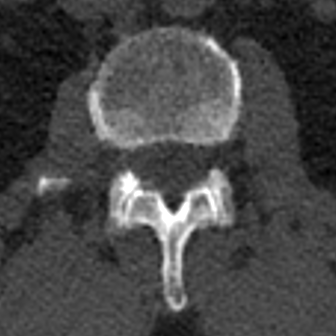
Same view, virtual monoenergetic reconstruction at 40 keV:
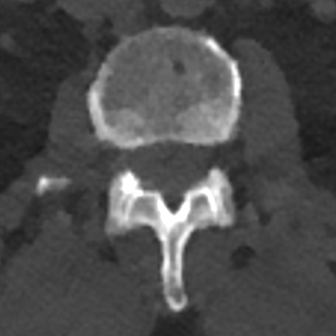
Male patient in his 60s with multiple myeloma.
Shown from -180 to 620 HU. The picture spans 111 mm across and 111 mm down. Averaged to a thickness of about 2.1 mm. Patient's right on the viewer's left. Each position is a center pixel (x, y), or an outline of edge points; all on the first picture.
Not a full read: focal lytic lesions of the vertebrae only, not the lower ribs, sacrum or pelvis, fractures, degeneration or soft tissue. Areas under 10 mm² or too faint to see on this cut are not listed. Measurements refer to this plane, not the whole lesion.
Top picture: axial CT of the spine, zoomed in, virtual monoenergetic reconstruction at 80 keV; non-contrast, dual-layer spectral CT.
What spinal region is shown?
Lumbar spine.
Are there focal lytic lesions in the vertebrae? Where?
No focal lytic lesion is marked on this image.